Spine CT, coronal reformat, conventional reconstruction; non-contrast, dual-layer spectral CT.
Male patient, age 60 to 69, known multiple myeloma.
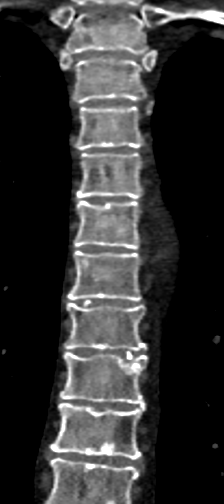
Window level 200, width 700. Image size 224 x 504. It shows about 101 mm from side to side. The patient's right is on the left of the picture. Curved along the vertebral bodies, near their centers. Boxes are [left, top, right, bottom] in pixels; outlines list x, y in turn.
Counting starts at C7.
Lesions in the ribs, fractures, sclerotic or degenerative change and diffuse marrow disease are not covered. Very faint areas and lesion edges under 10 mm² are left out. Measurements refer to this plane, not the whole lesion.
The image shows C7 to T10.
Findings:
Focal osteolytic lesion, 8 x 4 mm, at [90, 168, 98, 185]. 6 x 3 mm focal osteolytic lesion, at [106, 165, 113, 177]. 6 x 5 mm focal osteolytic lesion, at [82, 274, 92, 284]. Focal osteolytic lesion, 6 x 4 mm, at [74, 366, 83, 378]. Focal osteolytic lesion, 16 x 9 mm, at [112, 416, 131, 448]. 9 x 4 mm focal osteolytic lesion, seen as 2 separate areas, of which the first was measured, [79, 478, 87, 497] and [71, 473, 76, 485].
In all, six focal osteolytic lesions on this image. The largest measures 16 x 9 mm.